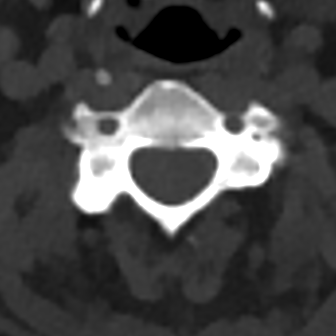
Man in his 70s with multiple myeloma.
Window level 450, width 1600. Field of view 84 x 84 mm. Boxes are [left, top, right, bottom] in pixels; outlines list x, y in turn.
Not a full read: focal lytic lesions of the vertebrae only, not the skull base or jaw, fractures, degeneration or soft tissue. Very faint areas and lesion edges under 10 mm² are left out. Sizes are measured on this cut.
Axial CT of the spine, zoomed in, virtual monoenergetic reconstruction at 40 keV; low-dose technique without contrast.
Region: cervical spine.
This is C3.
The vertebra's cross-section is at [65, 80, 283, 232].
Findings:
No lytic lesion is recorded on this cut.